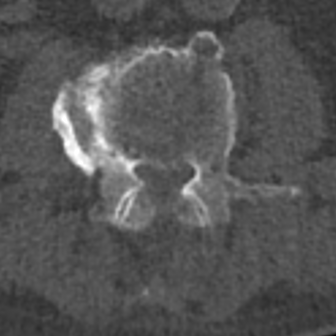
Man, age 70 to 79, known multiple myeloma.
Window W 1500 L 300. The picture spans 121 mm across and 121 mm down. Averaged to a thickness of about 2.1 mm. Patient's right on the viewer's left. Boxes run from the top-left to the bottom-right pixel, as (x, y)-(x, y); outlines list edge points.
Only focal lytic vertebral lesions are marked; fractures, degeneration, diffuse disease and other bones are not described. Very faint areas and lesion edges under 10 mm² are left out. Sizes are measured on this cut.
Axial CT slice, enlarged on the vertebra, conventional image; low-dose, no contrast.
Region: lumbar spine.
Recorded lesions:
7 mm lytic lesion, at (195, 43)-(215, 55).
In all, one lytic lesion on this image.